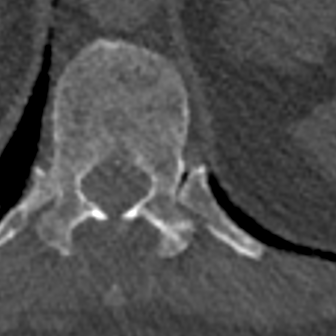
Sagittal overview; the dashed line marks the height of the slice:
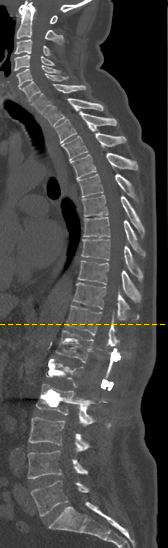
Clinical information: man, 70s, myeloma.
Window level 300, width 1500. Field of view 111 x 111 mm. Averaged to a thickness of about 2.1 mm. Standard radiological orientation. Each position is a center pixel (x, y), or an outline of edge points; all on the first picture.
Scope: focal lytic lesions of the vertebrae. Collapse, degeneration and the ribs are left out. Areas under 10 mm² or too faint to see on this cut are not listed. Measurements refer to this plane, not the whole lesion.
First image: axial CT slice, enlarged on the vertebra, standard (polyenergetic) image; low-dose, no contrast.
This is T11.
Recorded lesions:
[{"label": "osteolytic lesion", "size": "5 mm", "location": "center (77, 115)"}]